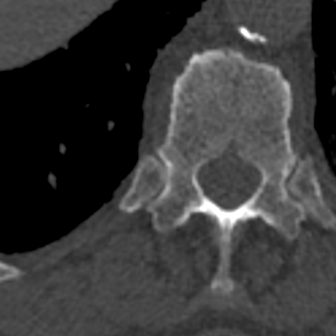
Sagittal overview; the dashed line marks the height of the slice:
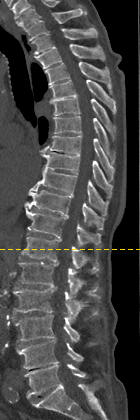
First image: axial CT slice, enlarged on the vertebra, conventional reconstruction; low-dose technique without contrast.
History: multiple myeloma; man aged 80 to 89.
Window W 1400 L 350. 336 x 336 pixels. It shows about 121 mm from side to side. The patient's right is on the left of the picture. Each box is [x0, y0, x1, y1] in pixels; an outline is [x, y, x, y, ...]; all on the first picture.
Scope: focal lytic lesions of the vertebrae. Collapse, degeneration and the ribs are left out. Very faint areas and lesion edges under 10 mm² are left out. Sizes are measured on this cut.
The slice passes through T12.
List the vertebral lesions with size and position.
No lytic lesion is recorded on this cut.